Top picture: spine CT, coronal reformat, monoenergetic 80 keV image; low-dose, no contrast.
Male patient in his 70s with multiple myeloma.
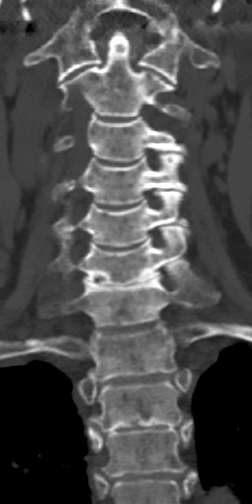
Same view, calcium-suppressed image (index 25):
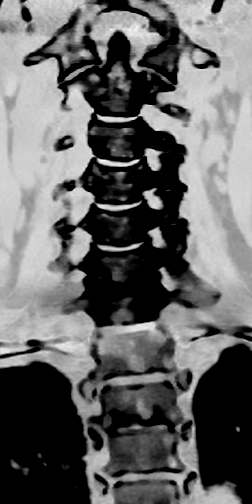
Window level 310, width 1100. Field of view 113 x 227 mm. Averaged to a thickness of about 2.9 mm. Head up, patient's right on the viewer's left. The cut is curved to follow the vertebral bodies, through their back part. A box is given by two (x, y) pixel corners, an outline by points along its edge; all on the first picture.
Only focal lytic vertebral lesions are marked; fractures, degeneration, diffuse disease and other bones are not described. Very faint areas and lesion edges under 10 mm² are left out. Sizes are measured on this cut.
The image shows C1 to T4.
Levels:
C1: (23, 21)-(219, 83)
C2: (59, 33)-(187, 115)
C3: (53, 114)-(185, 161)
C4: (53, 154)-(187, 203)
C5: (53, 191)-(186, 246)
C6: (49, 226)-(187, 285)
C7: (40, 261)-(219, 326)
T1: (90, 323)-(176, 381)
T2: (99, 381)-(182, 431)
T3: (103, 427)-(184, 476)
T4: (112, 480)-(180, 503)
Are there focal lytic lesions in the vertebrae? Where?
9 x 6 mm osteolytic lesion, at (136, 400)-(150, 418).